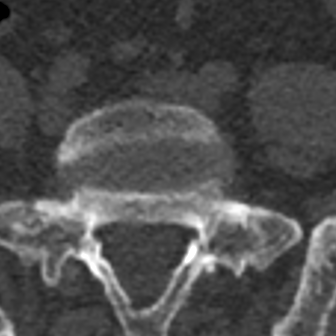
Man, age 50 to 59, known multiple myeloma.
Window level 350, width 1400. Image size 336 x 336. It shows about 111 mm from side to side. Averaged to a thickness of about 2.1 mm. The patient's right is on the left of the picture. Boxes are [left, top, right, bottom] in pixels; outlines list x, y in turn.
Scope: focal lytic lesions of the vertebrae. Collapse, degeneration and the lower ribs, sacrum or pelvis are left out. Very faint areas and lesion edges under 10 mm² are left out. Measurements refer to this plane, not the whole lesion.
Spine CT, axial close-up, conventional image; non-contrast, dual-layer spectral CT.
Lumbar spine.
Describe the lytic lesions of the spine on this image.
No lytic lesion was outlined on this cut.